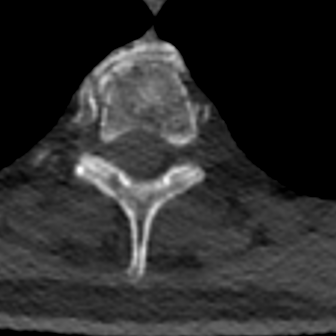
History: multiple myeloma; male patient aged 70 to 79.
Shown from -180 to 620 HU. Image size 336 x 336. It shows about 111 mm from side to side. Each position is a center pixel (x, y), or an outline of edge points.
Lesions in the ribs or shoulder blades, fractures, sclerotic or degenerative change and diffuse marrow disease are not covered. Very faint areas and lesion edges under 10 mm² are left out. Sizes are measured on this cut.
Axial CT of the spine, zoomed in, monoenergetic 120 keV image; low-dose technique without contrast.
Thoracic spine.
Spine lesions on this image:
| Finding | Size | Location |
|---|---|---|
| osteolytic lesion | 4 x 3 mm | center (136, 72) |